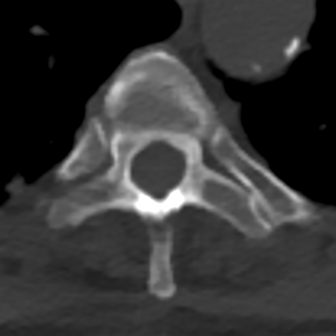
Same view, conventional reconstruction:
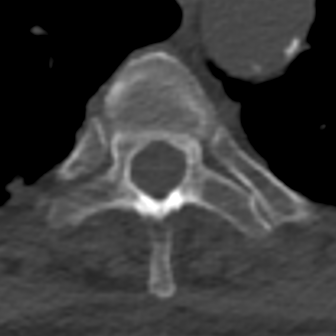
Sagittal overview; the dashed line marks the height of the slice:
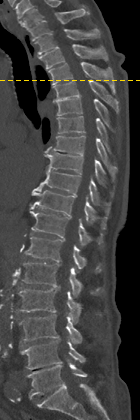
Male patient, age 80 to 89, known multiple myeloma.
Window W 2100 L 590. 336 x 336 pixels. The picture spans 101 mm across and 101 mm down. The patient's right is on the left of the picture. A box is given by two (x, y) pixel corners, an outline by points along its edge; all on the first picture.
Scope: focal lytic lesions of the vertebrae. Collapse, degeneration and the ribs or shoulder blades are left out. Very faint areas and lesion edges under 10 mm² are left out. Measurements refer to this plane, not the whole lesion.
Top picture: axial CT slice, enlarged on the vertebra, 40 keV virtual monoenergetic image; unenhanced low-dose dual-energy scan.
The slice cuts parts of T3 and T4.
Lesions:
No focal lytic lesion is marked on this image.